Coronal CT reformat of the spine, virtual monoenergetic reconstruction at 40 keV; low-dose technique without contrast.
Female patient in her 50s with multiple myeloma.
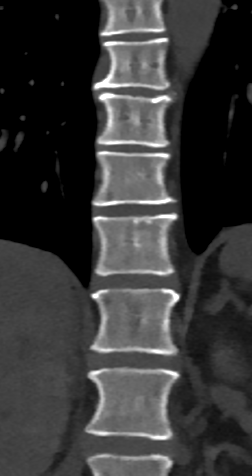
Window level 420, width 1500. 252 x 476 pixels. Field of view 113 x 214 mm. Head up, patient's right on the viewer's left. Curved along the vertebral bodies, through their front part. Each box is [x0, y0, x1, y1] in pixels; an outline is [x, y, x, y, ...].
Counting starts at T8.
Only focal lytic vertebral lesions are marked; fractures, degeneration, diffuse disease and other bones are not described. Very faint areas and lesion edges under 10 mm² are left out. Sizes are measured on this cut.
Vertebrae in view: T8 to L3.
Levels:
T8: [103, 0, 165, 34]
T9: [97, 38, 169, 88]
T10: [99, 94, 170, 145]
T11: [92, 151, 171, 204]
T12: [94, 214, 176, 275]
L1: [91, 290, 178, 353]
L2: [86, 369, 178, 439]
L3: [88, 454, 171, 475]
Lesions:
Focal lytic lesion, 8 x 4 mm, at [127, 2, 135, 20]. 9 x 4 mm focal lytic lesion, at [130, 53, 139, 73]. Focal lytic lesion, 8 x 5 mm, seen as 2 separate areas, of which the first was measured, [118, 104, 128, 120] and [140, 116, 150, 129]. 14 x 5 mm focal lytic lesion, at [129, 305, 140, 334].
In all, four focal lytic lesions on this image. Largest: 14 x 5 mm.